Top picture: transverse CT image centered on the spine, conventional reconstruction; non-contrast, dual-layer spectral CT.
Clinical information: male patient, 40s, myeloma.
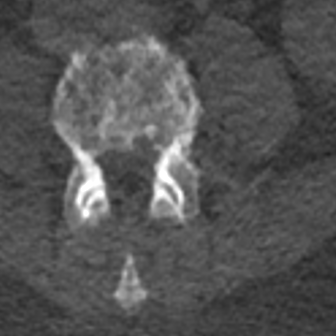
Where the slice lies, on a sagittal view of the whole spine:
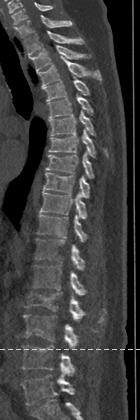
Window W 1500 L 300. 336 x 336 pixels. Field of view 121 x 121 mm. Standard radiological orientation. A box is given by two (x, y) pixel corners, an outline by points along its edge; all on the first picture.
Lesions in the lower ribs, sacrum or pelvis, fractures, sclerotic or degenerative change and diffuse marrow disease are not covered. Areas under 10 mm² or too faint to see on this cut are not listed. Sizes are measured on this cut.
The slice cuts parts of L3 and L4.
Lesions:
8 mm osteolytic lesion, at (111, 53)-(126, 76). Osteolytic lesion, 7 mm, at (132, 136)-(150, 149).
Total: two osteolytic lesions.